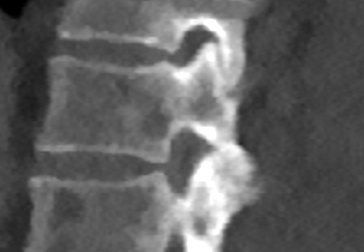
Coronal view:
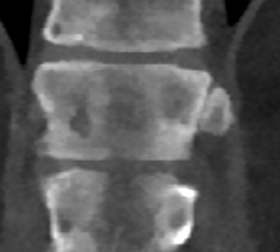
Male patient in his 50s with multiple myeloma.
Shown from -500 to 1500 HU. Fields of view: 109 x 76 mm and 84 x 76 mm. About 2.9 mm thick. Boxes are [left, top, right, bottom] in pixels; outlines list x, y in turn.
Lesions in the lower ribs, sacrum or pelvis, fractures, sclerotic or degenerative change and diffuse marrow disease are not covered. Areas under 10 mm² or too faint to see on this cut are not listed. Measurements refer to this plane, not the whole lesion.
Two enlarged CT reformats of a vertebra, sagittal then coronal, monoenergetic 40 keV image; low-dose, no contrast.
Region: thoracic and lumbar spine.
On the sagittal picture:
0.5 x 0.3 cm focal lytic lesion, at [116, 81, 127, 94].
1.0 x 0.8 cm focal lytic lesion, at [139, 106, 166, 138].
1.2 x 0.9 cm focal lytic lesion, at [53, 187, 84, 227].
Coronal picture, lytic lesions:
- 1.0 x 0.6 cm focal lytic lesion, at [70, 102, 88, 136].
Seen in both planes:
The lesion at [139, 106, 166, 138] (sagittal) is the one at [70, 102, 88, 136] (coronal): 8 mm front to back, 6 mm side to side, 10 mm tall.